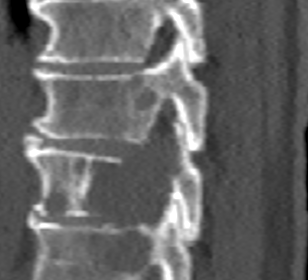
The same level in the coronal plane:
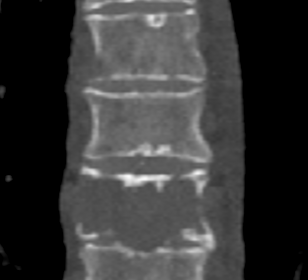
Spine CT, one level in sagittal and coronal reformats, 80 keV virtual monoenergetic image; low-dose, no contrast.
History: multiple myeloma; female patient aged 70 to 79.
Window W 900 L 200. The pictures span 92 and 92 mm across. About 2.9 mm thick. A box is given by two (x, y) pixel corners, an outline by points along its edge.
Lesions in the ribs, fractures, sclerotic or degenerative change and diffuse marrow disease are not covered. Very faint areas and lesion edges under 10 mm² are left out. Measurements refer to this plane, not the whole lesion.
Thoracic spine.
Centered on T8. Neighbors in view: T7, T9 and T10.
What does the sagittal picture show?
Focal osteolytic lesion, 8 x 4 mm, at (66, 83)-(78, 107).
Focal osteolytic lesion, 8 x 5 mm, at (98, 83)-(114, 110).
Focal osteolytic lesion, 6 x 4 mm, at (138, 91)-(156, 107).
Focal osteolytic lesion, 31 x 16 mm, seen as 2 separate areas, of which the first was measured, outline (128, 155) (174, 157) (178, 171) (169, 177) (168, 192) (160, 198) (132, 194) (108, 214) (88, 211) (82, 203) (92, 188) (92, 164) (104, 161) (118, 165) and (46, 190)-(65, 220).
Focal osteolytic lesion, 18 x 13 mm, at (89, 231)-(146, 276).
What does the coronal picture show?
Focal osteolytic lesion, 6 x 5 mm, at (92, 59)-(110, 76).
Focal osteolytic lesion, 11 x 6 mm, outline (115, 101) (120, 102) (120, 113) (126, 121) (110, 133) (104, 133) (99, 128) (114, 117) (112, 103).
Focal osteolytic lesion, 36 x 18 mm, outline (175, 176) (195, 186) (201, 229) (184, 228) (176, 235) (146, 228) (83, 231) (82, 225) (92, 212) (93, 179) (117, 179) (131, 189) (152, 183) (159, 191).
Focal osteolytic lesion, partly visible, at (108, 253)-(127, 279).
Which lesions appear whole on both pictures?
Sagittal (98, 83)-(114, 110) matches coronal (99, 101)-(126, 133); AP 5 mm, transverse 8 mm, craniocaudal 10 mm.